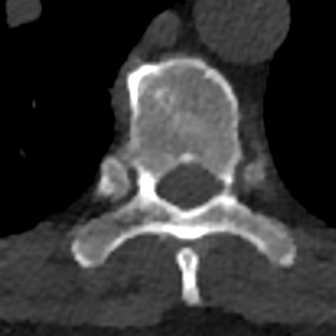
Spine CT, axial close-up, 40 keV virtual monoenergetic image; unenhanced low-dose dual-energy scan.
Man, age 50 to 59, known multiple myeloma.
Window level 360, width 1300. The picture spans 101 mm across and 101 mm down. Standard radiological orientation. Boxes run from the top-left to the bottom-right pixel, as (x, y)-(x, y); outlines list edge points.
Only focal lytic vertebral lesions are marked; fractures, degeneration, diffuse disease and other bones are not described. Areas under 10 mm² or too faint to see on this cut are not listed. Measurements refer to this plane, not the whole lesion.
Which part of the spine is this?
The slice lies in the thoracic spine.
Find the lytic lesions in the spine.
No lytic lesion is recorded on this cut.